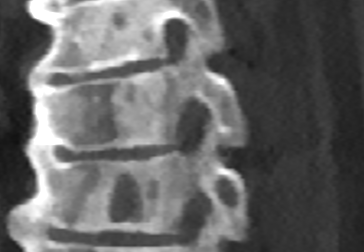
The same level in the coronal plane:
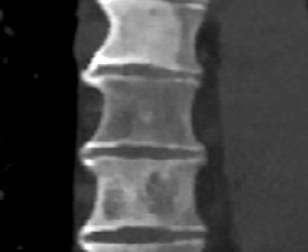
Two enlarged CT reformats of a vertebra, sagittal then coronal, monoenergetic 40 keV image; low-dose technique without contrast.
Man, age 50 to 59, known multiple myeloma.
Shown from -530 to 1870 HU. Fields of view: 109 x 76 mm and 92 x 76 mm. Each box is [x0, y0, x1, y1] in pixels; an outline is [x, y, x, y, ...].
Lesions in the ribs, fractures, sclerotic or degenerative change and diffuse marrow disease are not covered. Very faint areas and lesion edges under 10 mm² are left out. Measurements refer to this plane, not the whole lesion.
The pictures show the thoracic spine.
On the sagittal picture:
| Label | Size on this cut | Position |
|---|---|---|
| lytic lesion | 9 x 5 mm | [98, 112, 116, 141] |
| lytic lesion | 15 x 9 mm | [111, 174, 142, 222] |
| lytic lesion | 7 x 3 mm | [147, 179, 158, 200] |
| lytic lesion | 9 x 5 mm | [218, 179, 237, 205] |
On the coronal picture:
| Finding | Size | Location |
|---|---|---|
| lytic lesion | 10 x 7 mm | [108, 110, 136, 138] |
| lytic lesion | 5 x 4 mm | [104, 203, 119, 218] |
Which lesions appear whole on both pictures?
Sagittal [98, 112, 116, 141] matches coronal [108, 110, 136, 138]; AP 6 mm, transverse 8 mm, craniocaudal 9 mm.
The lesion at [111, 174, 142, 222] (sagittal) is the one at [104, 203, 119, 218] (coronal): 9 mm front to back, 5 mm side to side, 14 mm tall.